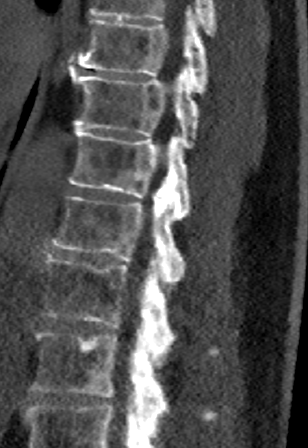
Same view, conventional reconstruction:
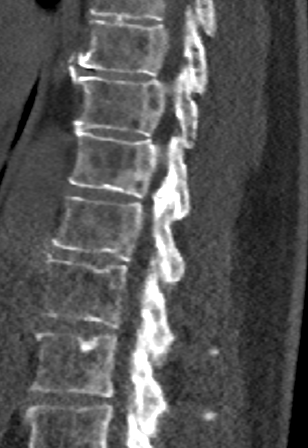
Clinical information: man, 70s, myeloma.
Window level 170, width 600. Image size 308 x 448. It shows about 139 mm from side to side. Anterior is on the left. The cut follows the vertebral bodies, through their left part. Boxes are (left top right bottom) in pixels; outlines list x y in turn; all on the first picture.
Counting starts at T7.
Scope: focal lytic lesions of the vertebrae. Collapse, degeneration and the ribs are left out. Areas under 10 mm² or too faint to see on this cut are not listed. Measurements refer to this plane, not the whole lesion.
Top picture: sagittal reconstruction of a spine CT, monoenergetic 120 keV image; low-dose technique without contrast.
Vertebrae in view: T7 to L2.
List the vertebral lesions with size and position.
Partly shown osteolytic lesion, at (99 0 105 9). Osteolytic lesion, 8 by 7 mm, at (130 35 147 49). Osteolytic lesion, 7 by 4 mm, at (98 83 107 97). Osteolytic lesion, 4 by 3 mm, at (131 120 138 128). 4 by 3 mm osteolytic lesion, at (150 99 157 107). 14 by 7 mm osteolytic lesion, in 2 parts (size of the first), (106 145 120 175) and (91 155 99 166). 8 by 4 mm osteolytic lesion, at (72 205 83 219). Osteolytic lesion, partly shown, at (45 431 60 447).
Total: eight osteolytic lesions.